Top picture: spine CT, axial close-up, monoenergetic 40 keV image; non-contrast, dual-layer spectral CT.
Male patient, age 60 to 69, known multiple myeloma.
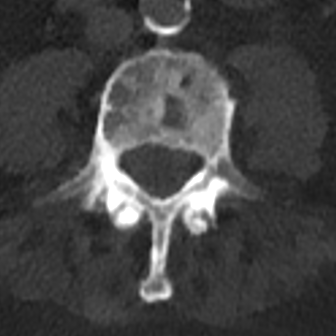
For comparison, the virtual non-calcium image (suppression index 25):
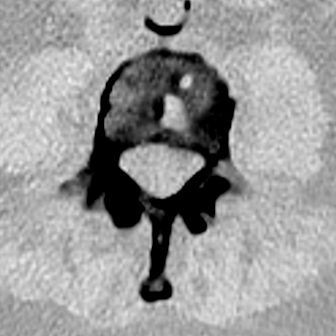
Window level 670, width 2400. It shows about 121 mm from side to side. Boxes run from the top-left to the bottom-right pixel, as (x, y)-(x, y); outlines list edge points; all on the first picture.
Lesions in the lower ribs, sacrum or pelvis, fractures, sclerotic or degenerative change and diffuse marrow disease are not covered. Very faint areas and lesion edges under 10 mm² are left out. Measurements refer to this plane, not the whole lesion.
Region: lumbar spine.
Vertebra: (48, 50)-(260, 301).
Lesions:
21 x 9 mm focal osteolytic lesion, seen as 2 separate areas, of which the first was measured, outline (117, 81) (130, 93) (127, 102) (119, 108) (127, 121) (120, 123) (114, 129) (113, 135) (107, 138) (103, 121) (107, 113) (117, 110) (114, 102) (109, 99) (112, 86) and outline (153, 56) (159, 61) (159, 65) (154, 69) (154, 88) (152, 90) (148, 88) (142, 98) (136, 96) (134, 102) (133, 99) (141, 83) (136, 80) (134, 72) (132, 75) (126, 76) (123, 75) (123, 72) (130, 66) (145, 64) (148, 76) (150, 59). Focal osteolytic lesion, 5 x 3 mm, at (180, 76)-(189, 87). 5 x 4 mm focal osteolytic lesion, at (217, 164)-(227, 174).
Total: three focal osteolytic lesions. Largest: 21 x 9 mm.